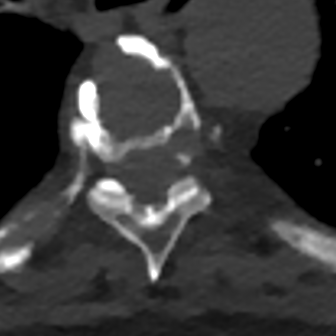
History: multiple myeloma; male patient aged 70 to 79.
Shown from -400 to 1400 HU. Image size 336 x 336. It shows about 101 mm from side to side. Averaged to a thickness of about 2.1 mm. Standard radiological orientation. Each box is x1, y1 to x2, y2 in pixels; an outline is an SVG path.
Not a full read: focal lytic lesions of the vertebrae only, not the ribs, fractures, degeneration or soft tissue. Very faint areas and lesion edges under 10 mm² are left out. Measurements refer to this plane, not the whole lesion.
Spine CT, axial close-up, monoenergetic 40 keV image; low-dose technique without contrast.
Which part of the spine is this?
Region: thoracic spine.
The slice passes through T5.
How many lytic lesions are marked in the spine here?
Two focal lytic lesions.
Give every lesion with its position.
2.8 x 2.4 cm focal lytic lesion, outline M105 58H142L151 70L165 71L180 93V107L173 121L146 135L119 141L99 116V65Z.
1.0 x 0.8 cm focal lytic lesion, outline M182 127H189L199 137L192 151L178 152L168 144L172 133Z.